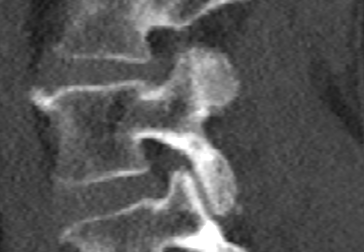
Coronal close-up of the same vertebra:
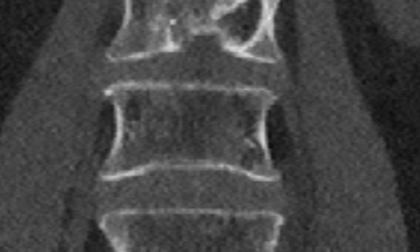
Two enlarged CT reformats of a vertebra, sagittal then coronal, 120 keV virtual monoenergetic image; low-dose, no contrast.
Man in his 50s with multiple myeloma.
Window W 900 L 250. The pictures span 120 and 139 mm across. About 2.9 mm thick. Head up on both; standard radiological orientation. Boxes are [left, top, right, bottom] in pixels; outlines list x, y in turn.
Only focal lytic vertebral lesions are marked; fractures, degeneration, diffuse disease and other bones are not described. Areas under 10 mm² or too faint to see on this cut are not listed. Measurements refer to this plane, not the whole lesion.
Lumbar spine.
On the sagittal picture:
- Focal lytic lesion, 12 x 5 mm, outline [117, 100, 123, 105, 123, 116, 114, 123, 112, 131, 101, 132, 100, 130, 104, 129, 109, 122, 107, 113].
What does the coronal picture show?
Focal lytic lesion, partly visible, at [132, 0, 145, 18].
Focal lytic lesion, partly visible, seen as 3 separate areas, outline [250, 0, 258, 0, 258, 19, 254, 22, 255, 26, 249, 36, 242, 40, 239, 35, 232, 34, 228, 26, 219, 23, 225, 15, 245, 8], outline [177, 23, 183, 23, 187, 32, 193, 36, 216, 36, 220, 44, 219, 48, 185, 49, 182, 39, 173, 35, 173, 26] and outline [173, 0, 205, 0, 207, 5, 200, 10, 185, 5, 178, 14, 173, 15, 167, 9].
Focal lytic lesion, 7 x 6 mm, at [123, 99, 140, 120].
Focal lytic lesion, 10 x 7 mm, outline [257, 145, 260, 145, 264, 152, 265, 165, 254, 164, 251, 167, 242, 167, 240, 161, 245, 152].
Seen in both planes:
Sagittal [100, 100, 123, 132] matches coronal [123, 99, 140, 120]; AP 8 mm, transverse 6 mm, craniocaudal 11 mm.